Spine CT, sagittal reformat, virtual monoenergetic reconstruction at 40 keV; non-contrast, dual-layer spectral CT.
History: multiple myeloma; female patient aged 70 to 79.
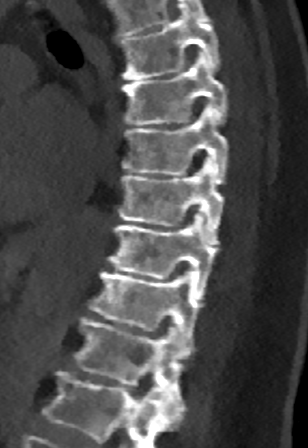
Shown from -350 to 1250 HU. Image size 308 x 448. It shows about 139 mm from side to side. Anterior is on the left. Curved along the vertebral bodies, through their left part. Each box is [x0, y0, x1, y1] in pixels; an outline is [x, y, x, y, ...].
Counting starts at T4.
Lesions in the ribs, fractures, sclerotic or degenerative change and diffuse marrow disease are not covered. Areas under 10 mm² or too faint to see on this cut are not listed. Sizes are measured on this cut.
Levels shown: T4 to L1.
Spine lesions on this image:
[{"label": "osteolytic lesion", "size": "4 x 3 mm", "location": "[169, 48, 177, 56]"},
{"label": "osteolytic lesion", "size": "7 x 6 mm", "location": "[130, 348, 142, 363]"}]